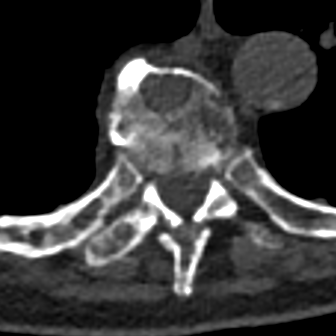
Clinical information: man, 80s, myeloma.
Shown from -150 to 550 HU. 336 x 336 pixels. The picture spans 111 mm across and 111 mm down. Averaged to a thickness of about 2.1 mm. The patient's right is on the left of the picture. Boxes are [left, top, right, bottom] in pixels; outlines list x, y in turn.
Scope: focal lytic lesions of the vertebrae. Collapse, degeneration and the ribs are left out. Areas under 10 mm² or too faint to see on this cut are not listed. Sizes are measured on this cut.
Axial CT of the spine, zoomed in, conventional image; low-dose technique without contrast.
Thoracic spine.
Findings:
1.8 x 1.3 cm lytic lesion, outline [149, 74, 187, 77, 194, 87, 188, 99, 179, 108, 165, 113, 152, 111, 139, 92, 142, 81]. 0.9 x 0.6 cm lytic lesion, outline [202, 107, 218, 114, 223, 122, 217, 129, 206, 129, 199, 120, 198, 114].
In all, two lytic lesions on this image. Largest: 1.8 x 1.3 cm.